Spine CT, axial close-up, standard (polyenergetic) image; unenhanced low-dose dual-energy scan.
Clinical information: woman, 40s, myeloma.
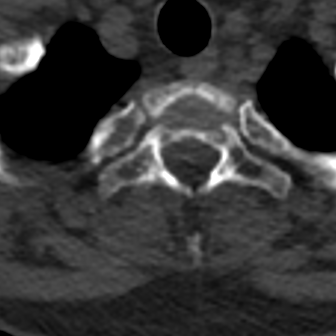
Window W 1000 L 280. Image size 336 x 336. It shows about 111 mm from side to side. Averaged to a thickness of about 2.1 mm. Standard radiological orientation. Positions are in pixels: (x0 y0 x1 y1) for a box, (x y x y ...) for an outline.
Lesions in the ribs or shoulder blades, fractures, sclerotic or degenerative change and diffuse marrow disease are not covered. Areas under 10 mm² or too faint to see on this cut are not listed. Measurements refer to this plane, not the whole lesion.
The slice lies in the thoracic spine.
The vertebra's cross-section is at (98 124 290 197).
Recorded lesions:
7 x 4 mm focal lytic lesion, at (240 162 260 176).
Total: one focal lytic lesion.